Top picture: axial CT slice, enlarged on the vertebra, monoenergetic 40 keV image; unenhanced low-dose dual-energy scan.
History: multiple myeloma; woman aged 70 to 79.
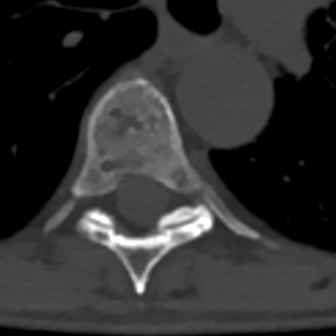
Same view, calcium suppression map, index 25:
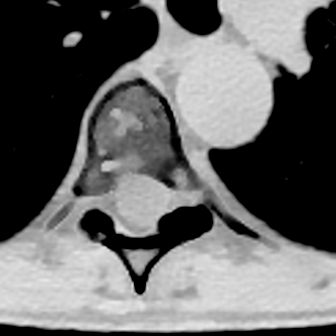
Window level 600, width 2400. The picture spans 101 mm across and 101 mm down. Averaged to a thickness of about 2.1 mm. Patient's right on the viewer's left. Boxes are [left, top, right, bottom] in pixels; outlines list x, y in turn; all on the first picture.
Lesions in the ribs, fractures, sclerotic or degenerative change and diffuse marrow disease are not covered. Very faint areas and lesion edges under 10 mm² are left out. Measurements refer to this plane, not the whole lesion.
The slice lies in the thoracic spine.
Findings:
[{"label": "focal osteolytic lesion", "size": "13 x 4 mm", "location": "outline [132, 153, 141, 158, 140, 165, 122, 165, 108, 171, 102, 170, 101, 166, 105, 161, 125, 161]"},
{"label": "focal osteolytic lesion", "size": "11 x 7 mm", "location": "outline [115, 108, 126, 117, 135, 117, 142, 124, 141, 129, 127, 127, 121, 135, 117, 135, 115, 129, 121, 122, 110, 115]"}]